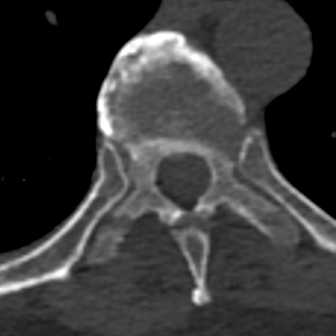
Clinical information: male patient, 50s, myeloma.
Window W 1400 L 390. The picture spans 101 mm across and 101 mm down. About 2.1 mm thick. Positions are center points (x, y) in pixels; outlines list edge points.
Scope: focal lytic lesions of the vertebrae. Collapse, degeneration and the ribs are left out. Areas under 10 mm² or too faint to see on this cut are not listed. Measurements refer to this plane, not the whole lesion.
Transverse CT image centered on the spine, standard (polyenergetic) image; unenhanced low-dose dual-energy scan.
The slice lies in the thoracic spine.
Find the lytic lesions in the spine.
No lytic lesion was outlined on this cut.